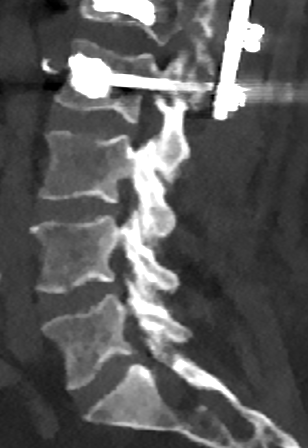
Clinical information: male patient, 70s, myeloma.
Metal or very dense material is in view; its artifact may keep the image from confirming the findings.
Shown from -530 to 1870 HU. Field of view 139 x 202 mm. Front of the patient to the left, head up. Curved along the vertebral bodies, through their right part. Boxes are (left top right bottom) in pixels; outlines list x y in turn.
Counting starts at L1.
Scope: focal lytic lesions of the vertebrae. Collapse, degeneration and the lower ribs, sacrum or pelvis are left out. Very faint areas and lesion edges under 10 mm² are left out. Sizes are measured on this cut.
Spine CT, sagittal reformat, monoenergetic 40 keV image; non-contrast, dual-layer spectral CT.
Levels shown: L1 to L5.
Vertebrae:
L1: (80 0 213 57)
L2: (56 40 213 180)
L3: (41 131 174 236)
L4: (30 210 178 298)
L5: (43 280 189 388)
Lesions:
No focal lytic lesion is marked on this image.